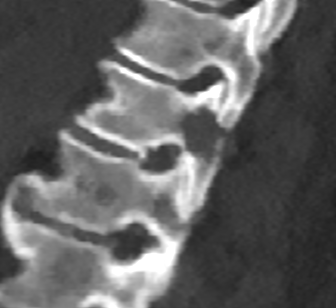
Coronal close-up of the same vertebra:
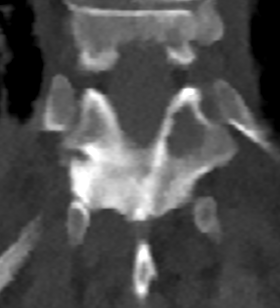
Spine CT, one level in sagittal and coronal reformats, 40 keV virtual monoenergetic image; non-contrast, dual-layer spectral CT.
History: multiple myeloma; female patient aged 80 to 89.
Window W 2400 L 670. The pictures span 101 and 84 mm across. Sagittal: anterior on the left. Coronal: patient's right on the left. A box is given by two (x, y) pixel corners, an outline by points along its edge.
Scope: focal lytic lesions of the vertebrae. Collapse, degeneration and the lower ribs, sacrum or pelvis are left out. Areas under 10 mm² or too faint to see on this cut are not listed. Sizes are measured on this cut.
Thoracic and lumbar spine.
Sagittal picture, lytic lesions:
16 mm focal lytic lesion, outline (202, 108) (212, 114) (215, 123) (228, 134) (215, 139) (208, 160) (204, 159) (204, 153) (194, 152) (188, 147) (185, 131) (179, 125) (179, 121) (186, 114) (196, 113).
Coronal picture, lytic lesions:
- 16 mm focal lytic lesion, at (168, 105)-(203, 158).
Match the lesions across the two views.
The lesion at (179, 108)-(228, 160) (sagittal) is the one at (168, 105)-(203, 158) (coronal): 15 mm front to back, 11 mm side to side, 16 mm tall.